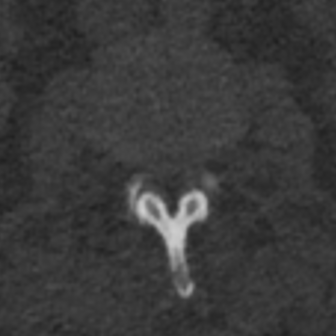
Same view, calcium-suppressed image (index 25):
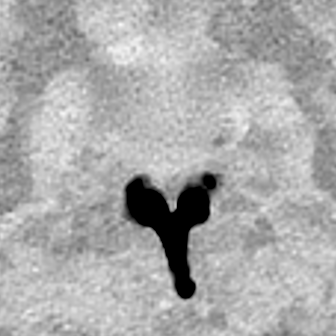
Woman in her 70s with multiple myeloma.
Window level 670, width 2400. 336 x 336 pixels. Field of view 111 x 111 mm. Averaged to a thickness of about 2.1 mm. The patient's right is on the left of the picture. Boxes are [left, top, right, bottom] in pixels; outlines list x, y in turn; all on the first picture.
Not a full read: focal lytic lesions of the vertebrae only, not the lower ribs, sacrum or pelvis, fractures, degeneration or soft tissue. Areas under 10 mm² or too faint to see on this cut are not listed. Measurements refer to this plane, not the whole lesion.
Top picture: axial CT slice, enlarged on the vertebra, conventional reconstruction; low-dose, no contrast.
Lumbar spine.
Level: L2.
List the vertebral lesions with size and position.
No focal lytic lesion is marked on this image.